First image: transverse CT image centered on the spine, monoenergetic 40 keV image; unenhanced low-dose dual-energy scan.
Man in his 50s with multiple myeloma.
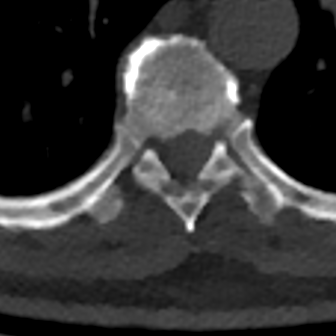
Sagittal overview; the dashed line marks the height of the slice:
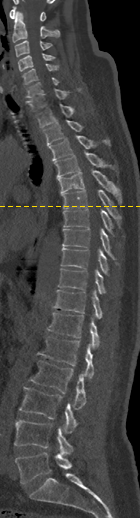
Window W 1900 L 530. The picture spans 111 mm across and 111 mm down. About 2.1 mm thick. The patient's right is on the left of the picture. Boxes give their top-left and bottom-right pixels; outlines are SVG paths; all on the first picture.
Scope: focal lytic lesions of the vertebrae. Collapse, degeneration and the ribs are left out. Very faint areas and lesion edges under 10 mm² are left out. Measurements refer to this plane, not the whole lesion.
The slice cuts parts of T6 and T7.
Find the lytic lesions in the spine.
No lytic lesion is recorded on this cut.